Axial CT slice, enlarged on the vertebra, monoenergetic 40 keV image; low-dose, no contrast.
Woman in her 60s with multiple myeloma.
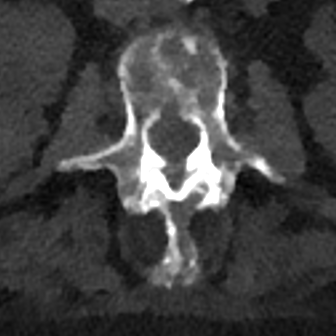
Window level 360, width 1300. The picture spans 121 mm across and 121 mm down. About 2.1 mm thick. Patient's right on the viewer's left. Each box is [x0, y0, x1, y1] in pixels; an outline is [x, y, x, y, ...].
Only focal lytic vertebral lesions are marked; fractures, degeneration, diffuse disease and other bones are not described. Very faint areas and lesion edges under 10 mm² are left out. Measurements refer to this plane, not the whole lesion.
The slice lies in the lumbar spine.
The slice cuts parts of L2 and L3.
Vertebra: [60, 31, 266, 211].
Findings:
Focal osteolytic lesion, 8 x 5 mm, seen as 2 separate areas, of which the first was measured, [131, 65, 149, 83] and [136, 106, 143, 122].